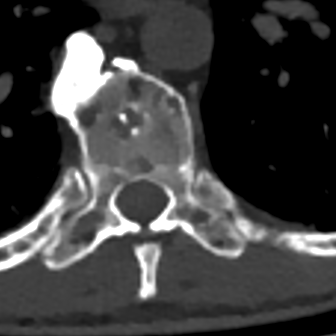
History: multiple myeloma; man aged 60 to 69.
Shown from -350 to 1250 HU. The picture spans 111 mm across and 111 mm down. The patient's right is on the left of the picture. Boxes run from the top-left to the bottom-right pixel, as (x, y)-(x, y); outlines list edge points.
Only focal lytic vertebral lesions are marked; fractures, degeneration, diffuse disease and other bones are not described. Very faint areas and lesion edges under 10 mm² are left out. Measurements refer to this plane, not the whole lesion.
Transverse CT image centered on the spine, 40 keV virtual monoenergetic image; low-dose technique without contrast.
Region: thoracic spine.
Vertebra: (43, 34)-(243, 267).
Spine lesions on this image:
Lytic lesion, 7 by 4 mm, at (84, 108)-(98, 126). Lytic lesion, 7 by 3 mm, at (111, 120)-(128, 136). Lytic lesion, 7 by 4 mm, at (129, 78)-(142, 98). Lytic lesion, 5 by 4 mm, at (138, 158)-(151, 172). 5 by 3 mm lytic lesion, at (167, 99)-(178, 111).
Summary: five lytic lesions.